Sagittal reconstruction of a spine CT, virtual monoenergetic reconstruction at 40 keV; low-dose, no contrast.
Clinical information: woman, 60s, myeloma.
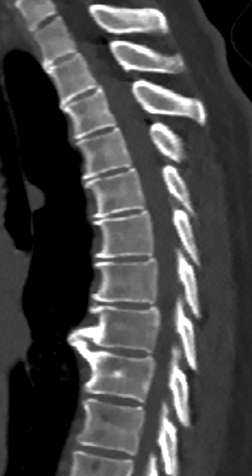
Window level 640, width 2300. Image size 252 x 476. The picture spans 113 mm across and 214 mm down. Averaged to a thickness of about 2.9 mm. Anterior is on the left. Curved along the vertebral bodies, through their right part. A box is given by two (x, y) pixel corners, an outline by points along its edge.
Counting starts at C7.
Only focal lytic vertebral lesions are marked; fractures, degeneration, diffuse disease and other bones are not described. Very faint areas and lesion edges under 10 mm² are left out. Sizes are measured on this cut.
Levels shown: C7 to T11.
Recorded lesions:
4 x 3 mm osteolytic lesion, at (92, 461)-(99, 469).
Total: one osteolytic lesion.